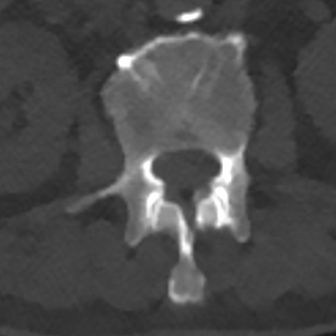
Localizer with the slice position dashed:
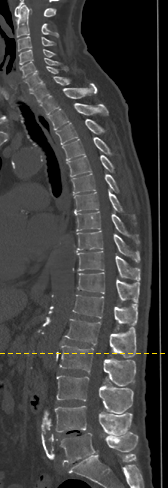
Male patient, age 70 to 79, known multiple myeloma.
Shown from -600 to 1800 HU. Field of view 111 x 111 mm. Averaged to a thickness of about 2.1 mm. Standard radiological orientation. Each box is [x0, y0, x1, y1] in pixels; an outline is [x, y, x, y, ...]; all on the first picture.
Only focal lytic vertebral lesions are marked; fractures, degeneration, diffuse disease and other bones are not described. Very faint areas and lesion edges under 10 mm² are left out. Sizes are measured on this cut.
First image: axial CT of the spine, zoomed in, 40 keV virtual monoenergetic image; low-dose technique without contrast.
The slice cuts parts of L1 and L2.
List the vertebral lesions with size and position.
No focal lytic lesion is marked on this image.